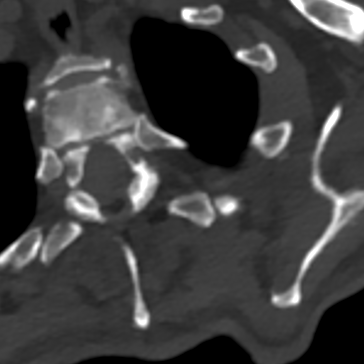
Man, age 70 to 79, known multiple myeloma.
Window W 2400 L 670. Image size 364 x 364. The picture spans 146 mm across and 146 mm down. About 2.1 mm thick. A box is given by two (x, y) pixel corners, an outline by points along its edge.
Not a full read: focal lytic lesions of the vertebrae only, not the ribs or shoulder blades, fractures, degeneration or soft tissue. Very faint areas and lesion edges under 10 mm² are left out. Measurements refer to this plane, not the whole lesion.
Axial CT slice, enlarged on the vertebra, virtual monoenergetic reconstruction at 40 keV; unenhanced low-dose dual-energy scan.
Thoracic spine.
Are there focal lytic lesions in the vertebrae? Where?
No lytic lesion is recorded on this cut.